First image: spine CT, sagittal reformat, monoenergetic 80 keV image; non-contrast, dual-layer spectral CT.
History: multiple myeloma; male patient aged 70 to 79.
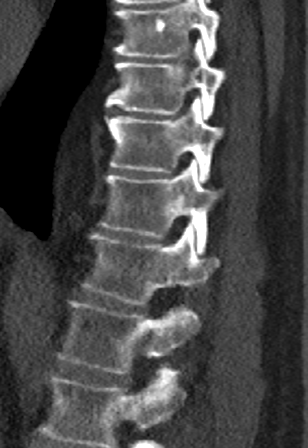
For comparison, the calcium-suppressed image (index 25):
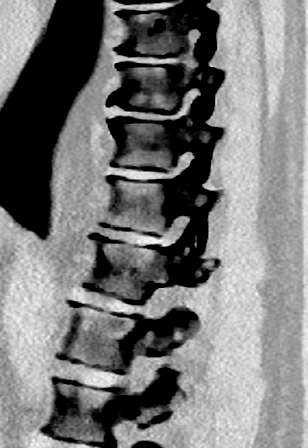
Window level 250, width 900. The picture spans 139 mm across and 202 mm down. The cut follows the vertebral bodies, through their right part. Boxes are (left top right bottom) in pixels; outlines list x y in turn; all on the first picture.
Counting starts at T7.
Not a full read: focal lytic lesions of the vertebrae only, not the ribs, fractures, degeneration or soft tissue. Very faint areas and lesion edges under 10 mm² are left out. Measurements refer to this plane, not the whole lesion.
Levels shown: T7 to L3.
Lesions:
No lytic lesion was outlined on this cut.